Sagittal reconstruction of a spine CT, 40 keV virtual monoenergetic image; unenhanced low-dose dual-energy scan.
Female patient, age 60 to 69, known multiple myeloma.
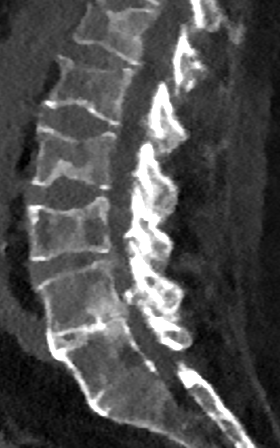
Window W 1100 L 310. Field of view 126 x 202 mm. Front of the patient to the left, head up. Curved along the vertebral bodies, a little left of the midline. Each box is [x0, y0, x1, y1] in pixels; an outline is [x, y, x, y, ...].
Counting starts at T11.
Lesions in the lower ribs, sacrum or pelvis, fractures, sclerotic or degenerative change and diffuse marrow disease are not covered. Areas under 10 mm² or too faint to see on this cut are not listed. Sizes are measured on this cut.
Levels shown: T11 to L5.
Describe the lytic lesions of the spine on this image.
Focal lytic lesion, 17 x 6 mm, at [37, 212, 50, 248].
Focal lytic lesion, 13 x 8 mm, at [85, 219, 103, 244].
Focal lytic lesion, 19 x 12 mm, seen as 2 separate areas, of which the first was measured, [47, 279, 78, 320] and outline [94, 270, 98, 270, 101, 277, 96, 282, 88, 282, 84, 293, 80, 293, 77, 276].
Focal lytic lesion, 11 x 8 mm, at [121, 345, 141, 366].